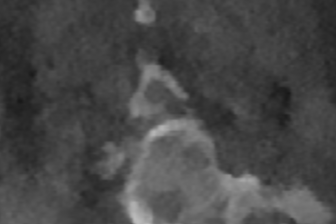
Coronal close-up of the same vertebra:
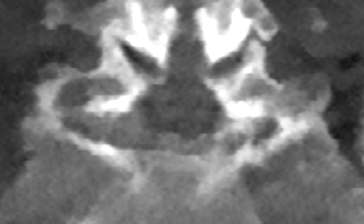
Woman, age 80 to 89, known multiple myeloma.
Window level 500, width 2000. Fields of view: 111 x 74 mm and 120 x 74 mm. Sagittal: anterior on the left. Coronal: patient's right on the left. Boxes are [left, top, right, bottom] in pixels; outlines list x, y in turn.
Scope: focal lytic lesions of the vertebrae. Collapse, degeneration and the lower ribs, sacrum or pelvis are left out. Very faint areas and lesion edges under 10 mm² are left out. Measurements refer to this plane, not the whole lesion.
Spine CT, one level in sagittal and coronal reformats, 40 keV virtual monoenergetic image; non-contrast, dual-layer spectral CT.
Lumbar spine.
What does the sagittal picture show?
11 by 7 mm lytic lesion, outline [153, 80, 163, 82, 176, 98, 150, 100, 145, 97, 144, 92].
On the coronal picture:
Lytic lesion, 13 by 8 mm, outline [84, 77, 93, 82, 84, 93, 87, 96, 86, 99, 79, 103, 61, 103, 58, 94, 63, 91, 63, 86, 73, 79].
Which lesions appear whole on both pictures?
Sagittal [144, 80, 176, 100] matches coronal [58, 77, 93, 103]; AP 11 mm, transverse 12 mm, craniocaudal 9 mm.